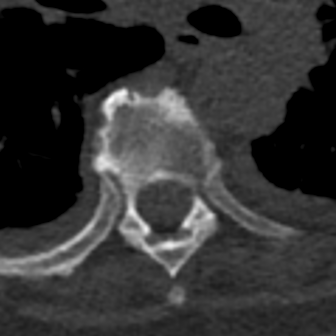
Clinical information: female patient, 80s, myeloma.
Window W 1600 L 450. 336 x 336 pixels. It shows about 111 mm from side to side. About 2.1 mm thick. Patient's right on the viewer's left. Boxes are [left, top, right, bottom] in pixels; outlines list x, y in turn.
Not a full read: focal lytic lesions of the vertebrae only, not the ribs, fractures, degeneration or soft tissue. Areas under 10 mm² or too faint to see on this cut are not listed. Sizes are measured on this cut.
Transverse CT image centered on the spine, conventional reconstruction; low-dose technique without contrast.
The slice lies in the thoracic spine.
Recorded lesions:
No lytic lesion is recorded on this cut.